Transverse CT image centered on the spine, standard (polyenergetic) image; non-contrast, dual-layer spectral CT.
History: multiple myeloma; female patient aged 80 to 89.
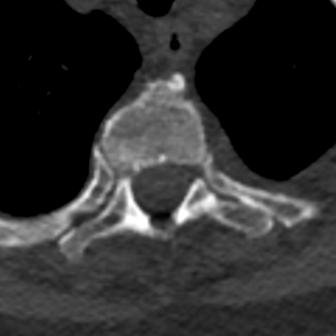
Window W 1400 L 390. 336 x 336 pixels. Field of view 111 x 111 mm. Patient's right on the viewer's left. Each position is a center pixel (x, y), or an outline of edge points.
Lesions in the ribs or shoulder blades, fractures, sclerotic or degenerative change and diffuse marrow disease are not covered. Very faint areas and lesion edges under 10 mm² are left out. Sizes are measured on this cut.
The slice lies in the thoracic spine.
Levels in the slice: T2 and T3.
Findings:
No focal lytic lesion is marked on this image.